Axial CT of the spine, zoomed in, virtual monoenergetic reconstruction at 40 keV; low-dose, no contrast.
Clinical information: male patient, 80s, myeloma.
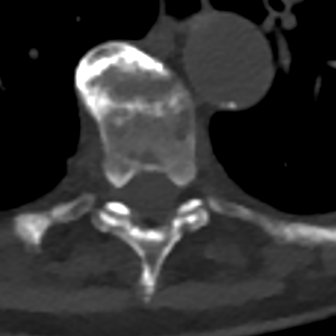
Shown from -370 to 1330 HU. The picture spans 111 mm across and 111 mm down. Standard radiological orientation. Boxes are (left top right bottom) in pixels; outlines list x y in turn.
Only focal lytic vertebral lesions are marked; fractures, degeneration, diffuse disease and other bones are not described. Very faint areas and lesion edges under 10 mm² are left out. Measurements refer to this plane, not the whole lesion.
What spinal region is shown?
The slice lies in the thoracic spine.
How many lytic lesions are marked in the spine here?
Two focal osteolytic lesions.
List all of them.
- Focal osteolytic lesion, 6 by 4 mm, at (142 150 158 163).
- Focal osteolytic lesion, 10 by 4 mm, at (177 109 188 139).